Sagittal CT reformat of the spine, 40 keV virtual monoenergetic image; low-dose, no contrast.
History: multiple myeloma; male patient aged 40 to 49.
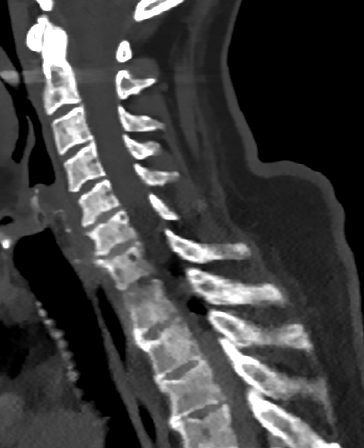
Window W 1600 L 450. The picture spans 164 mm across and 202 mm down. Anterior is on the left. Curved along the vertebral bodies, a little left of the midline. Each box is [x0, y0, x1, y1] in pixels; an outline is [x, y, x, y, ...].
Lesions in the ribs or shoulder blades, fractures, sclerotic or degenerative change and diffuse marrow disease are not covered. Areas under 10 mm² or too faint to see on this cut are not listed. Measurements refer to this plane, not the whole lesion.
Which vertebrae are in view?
The image shows C1 to T4.
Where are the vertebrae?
C1: [27, 16, 130, 62]
C2: [42, 27, 154, 113]
C3: [51, 106, 165, 153]
C4: [64, 135, 158, 192]
C5: [79, 164, 178, 225]
C6: [88, 193, 175, 254]
C7: [97, 229, 247, 289]
T1: [125, 268, 281, 337]
T2: [136, 311, 310, 380]
T3: [159, 340, 289, 422]
T4: [173, 392, 339, 447]
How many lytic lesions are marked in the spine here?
Two focal osteolytic lesions.
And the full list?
- Focal osteolytic lesion, 6 x 4 mm, at [51, 71, 60, 83].
- Focal osteolytic lesion, 4 x 3 mm, at [114, 268, 122, 274].